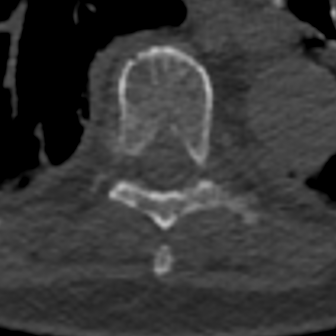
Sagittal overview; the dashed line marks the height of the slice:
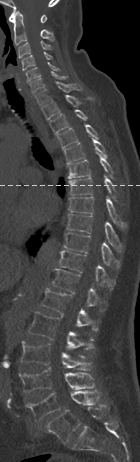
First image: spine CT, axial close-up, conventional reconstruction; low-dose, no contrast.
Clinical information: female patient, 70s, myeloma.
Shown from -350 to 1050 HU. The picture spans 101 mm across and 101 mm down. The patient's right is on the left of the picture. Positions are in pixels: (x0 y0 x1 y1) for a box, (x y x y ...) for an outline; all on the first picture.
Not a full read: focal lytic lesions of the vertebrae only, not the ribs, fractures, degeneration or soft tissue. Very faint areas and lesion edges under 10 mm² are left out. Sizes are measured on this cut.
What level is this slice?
Levels in the slice: T5 and T6.
The vertebra's cross-section is at (109 46 250 228).
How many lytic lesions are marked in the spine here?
One lytic lesion.
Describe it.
7 x 6 mm lytic lesion, outline (138 65 146 66 150 73 150 79 144 84 129 79 129 73).